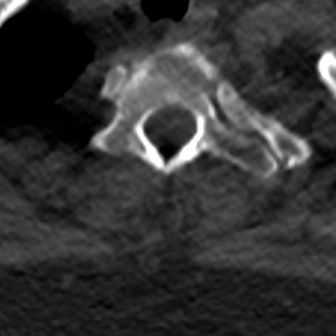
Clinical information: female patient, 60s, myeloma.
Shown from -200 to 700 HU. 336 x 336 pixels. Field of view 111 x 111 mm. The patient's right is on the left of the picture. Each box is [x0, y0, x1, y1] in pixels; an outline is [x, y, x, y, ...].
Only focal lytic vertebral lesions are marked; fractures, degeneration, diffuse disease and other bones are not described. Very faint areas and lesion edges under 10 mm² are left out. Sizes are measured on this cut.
Spine CT, axial close-up, conventional image; low-dose, no contrast.
The slice lies in the thoracic spine.
The slice cuts parts of T1 and T2.
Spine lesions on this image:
No focal lytic lesion is marked on this image.